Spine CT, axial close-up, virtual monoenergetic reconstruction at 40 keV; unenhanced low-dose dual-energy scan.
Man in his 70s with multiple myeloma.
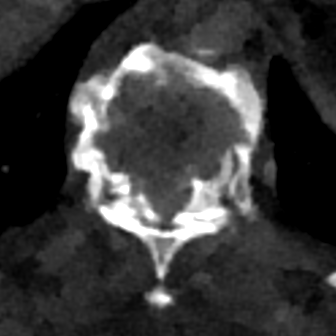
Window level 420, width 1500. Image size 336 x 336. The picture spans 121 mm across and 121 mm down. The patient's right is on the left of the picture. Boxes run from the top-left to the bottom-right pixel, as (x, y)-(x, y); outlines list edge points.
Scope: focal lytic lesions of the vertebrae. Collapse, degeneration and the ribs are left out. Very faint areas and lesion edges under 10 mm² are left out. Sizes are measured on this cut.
The slice lies in the thoracic spine.
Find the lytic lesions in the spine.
- Focal lytic lesion, 49 x 35 mm, outline (127, 75) (133, 83) (125, 89) (138, 107) (154, 106) (164, 91) (173, 99) (184, 94) (186, 100) (179, 104) (183, 111) (191, 103) (200, 105) (207, 128) (214, 112) (222, 113) (228, 143) (217, 155) (220, 167) (212, 176) (201, 177) (193, 163) (150, 163) (139, 173) (110, 168) (93, 137) (126, 124) (119, 109) (108, 114) (107, 108) (120, 95).